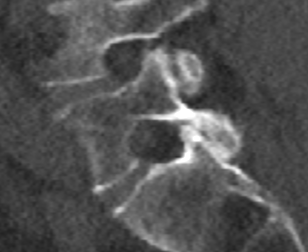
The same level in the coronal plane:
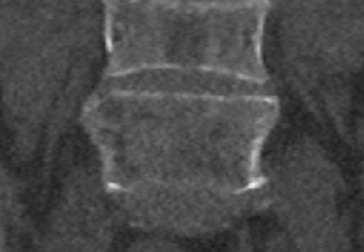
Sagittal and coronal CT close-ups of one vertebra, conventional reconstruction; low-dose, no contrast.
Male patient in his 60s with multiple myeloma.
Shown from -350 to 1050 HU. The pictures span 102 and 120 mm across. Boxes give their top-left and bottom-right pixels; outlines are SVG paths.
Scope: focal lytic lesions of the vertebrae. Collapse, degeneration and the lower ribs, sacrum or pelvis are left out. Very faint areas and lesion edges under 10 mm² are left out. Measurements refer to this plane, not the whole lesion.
Lumbar spine.
The pictures are centered on L5. Neighbors in view: L4.
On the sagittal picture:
9 mm osteolytic lesion, at x1=93 y1=109 x2=117 y2=124.
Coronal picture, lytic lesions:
16 mm osteolytic lesion, at x1=166 y1=21 x2=208 y2=60; about 30 HU inside. 6 mm osteolytic lesion, at x1=106 y1=107 x2=121 y2=116. 12 mm osteolytic lesion, at x1=114 y1=139 x2=137 y2=172.
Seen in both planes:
Sagittal x1=93 y1=109 x2=117 y2=124 matches coronal x1=106 y1=107 x2=121 y2=116; AP 8 mm, transverse 5 mm, craniocaudal 5 mm.